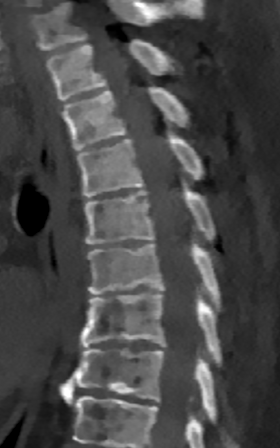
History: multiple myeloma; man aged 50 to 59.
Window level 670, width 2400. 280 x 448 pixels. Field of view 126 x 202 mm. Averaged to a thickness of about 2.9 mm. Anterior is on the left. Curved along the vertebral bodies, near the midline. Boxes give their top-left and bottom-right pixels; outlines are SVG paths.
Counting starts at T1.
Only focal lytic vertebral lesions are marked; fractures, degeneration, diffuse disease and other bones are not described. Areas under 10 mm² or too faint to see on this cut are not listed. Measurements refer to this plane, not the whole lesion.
Sagittal reconstruction of a spine CT, virtual monoenergetic reconstruction at 40 keV; low-dose technique without contrast.
Levels shown: T1 to T9.
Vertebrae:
T1: x1=31 y1=0 x2=204 y2=50
T2: x1=47 y1=40 x2=171 y2=100
T3: x1=62 y1=86 x2=189 y2=149
T4: x1=77 y1=136 x2=202 y2=197
T5: x1=86 y1=186 x2=215 y2=244
T6: x1=88 y1=243 x2=221 y2=306
T7: x1=81 y1=295 x2=221 y2=361
T8: x1=64 y1=349 x2=217 y2=420
T9: x1=62 y1=388 x2=204 y2=447
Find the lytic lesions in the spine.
Focal osteolytic lesion, 9 by 4 mm, at x1=79 y1=126 x2=95 y2=140. 5 by 4 mm focal osteolytic lesion, at x1=95 y1=229 x2=105 y2=237. 17 by 8 mm focal osteolytic lesion, outline M114 300L121 307V311L119 314L114 311L109 313L107 318L108 330L105 333H99L97 329L101 325V310L106 307L108 303H113Z. Focal osteolytic lesion, 6 by 4 mm, at x1=101 y1=366 x2=110 y2=378. Focal osteolytic lesion, 8 by 6 mm, at x1=88 y1=404 x2=104 y2=418. 6 by 4 mm focal osteolytic lesion, at x1=95 y1=433 x2=106 y2=441.
Total: six focal osteolytic lesions. The largest measures 17 by 8 mm.